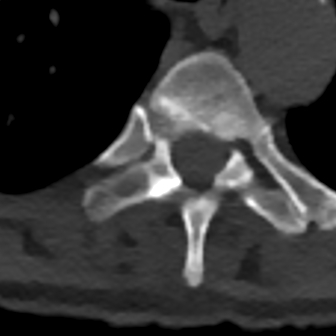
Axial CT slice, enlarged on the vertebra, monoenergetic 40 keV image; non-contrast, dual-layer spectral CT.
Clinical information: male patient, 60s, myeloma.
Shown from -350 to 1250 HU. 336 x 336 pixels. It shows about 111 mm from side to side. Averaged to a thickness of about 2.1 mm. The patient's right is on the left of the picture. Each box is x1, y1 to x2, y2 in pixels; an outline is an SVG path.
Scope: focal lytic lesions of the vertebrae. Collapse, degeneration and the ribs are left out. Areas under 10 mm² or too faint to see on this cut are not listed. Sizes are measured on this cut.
The slice lies in the thoracic spine.
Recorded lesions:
No focal lytic lesion is marked on this image.